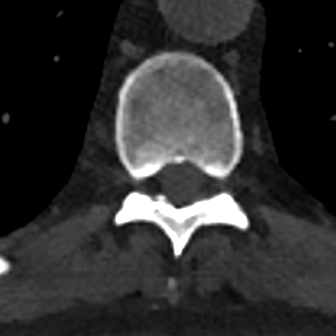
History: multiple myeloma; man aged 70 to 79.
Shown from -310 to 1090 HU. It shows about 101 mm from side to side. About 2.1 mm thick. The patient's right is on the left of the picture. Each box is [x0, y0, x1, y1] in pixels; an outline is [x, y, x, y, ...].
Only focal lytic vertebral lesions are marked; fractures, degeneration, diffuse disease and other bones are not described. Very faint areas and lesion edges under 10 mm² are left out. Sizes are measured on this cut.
Axial CT of the spine, zoomed in, virtual monoenergetic reconstruction at 40 keV; low-dose, no contrast.
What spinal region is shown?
Thoracic spine.
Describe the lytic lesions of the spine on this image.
No focal lytic lesion is marked on this image.